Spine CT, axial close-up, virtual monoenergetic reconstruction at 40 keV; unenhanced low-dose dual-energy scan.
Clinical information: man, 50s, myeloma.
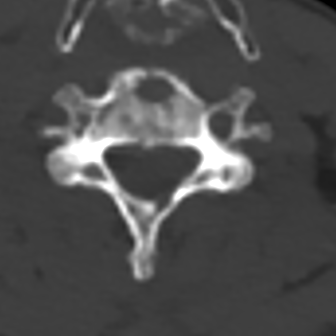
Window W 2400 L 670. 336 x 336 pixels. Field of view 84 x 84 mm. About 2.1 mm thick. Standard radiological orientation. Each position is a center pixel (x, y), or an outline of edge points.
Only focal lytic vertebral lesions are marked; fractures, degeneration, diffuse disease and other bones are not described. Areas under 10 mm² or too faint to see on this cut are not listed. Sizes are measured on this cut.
Region: cervical spine.
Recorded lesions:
10 by 6 mm focal lytic lesion, at center (153, 90).
Total: one focal lytic lesion.